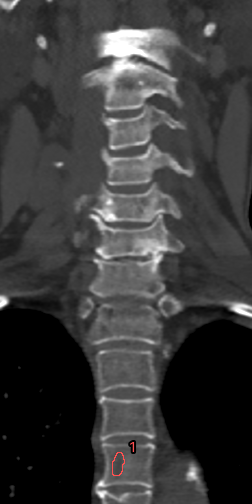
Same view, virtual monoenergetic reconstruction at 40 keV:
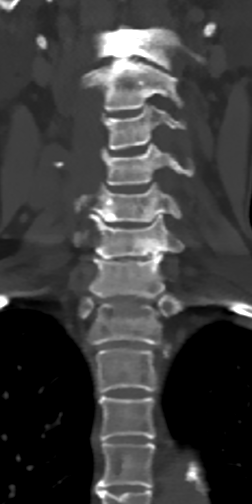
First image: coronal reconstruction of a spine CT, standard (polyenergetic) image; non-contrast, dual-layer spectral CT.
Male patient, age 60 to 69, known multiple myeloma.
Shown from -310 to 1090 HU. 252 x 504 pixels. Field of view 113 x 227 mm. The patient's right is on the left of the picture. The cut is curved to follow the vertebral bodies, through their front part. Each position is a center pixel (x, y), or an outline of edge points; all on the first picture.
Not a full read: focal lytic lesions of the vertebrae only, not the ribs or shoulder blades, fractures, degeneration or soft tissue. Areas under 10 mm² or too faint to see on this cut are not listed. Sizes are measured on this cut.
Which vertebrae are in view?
Vertebrae in view: C1 to T5.
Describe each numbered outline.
1. 10 by 5 mm osteolytic lesion, at center (118, 463).